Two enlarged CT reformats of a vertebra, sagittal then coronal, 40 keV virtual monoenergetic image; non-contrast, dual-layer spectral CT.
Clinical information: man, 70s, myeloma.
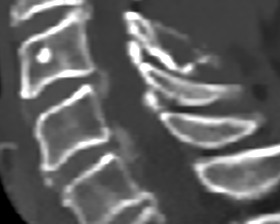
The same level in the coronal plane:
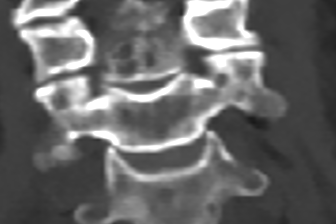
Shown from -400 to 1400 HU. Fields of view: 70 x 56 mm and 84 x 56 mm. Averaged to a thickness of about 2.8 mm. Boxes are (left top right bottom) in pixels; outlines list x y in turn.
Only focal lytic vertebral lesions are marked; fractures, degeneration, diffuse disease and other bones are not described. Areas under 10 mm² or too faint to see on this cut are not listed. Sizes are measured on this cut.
The pictures show the cervical spine.
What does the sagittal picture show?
Osteolytic lesion, 9 x 5 mm, at (78 99 99 134). 7 x 5 mm osteolytic lesion, at (98 169 123 191).
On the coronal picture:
15 x 9 mm osteolytic lesion, outline (157 102 167 103 170 108 178 105 183 109 183 114 169 124 163 137 155 137 152 131 124 119 125 110 129 110 134 117 144 110 152 115).
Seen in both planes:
Sagittal (78 99 99 134) matches coronal (124 102 183 137); AP 5 mm, transverse 15 mm, craniocaudal 9 mm.